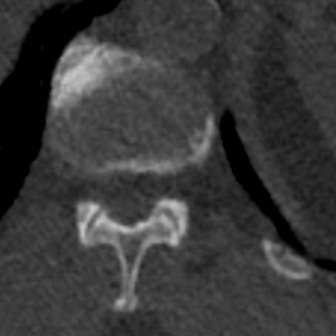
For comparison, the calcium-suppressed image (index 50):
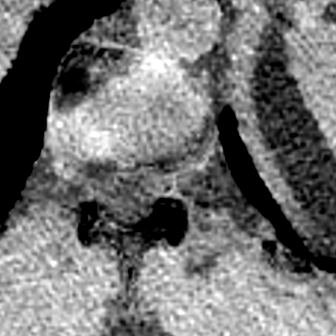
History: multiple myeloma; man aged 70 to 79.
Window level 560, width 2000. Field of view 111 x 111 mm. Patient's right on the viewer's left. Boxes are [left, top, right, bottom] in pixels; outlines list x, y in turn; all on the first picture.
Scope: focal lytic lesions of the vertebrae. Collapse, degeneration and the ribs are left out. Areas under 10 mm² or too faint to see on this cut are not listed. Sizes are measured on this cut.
First image: transverse CT image centered on the spine, conventional reconstruction; low-dose technique without contrast.
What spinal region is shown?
Thoracic spine.
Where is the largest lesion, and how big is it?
No lytic lesion was outlined on this cut.